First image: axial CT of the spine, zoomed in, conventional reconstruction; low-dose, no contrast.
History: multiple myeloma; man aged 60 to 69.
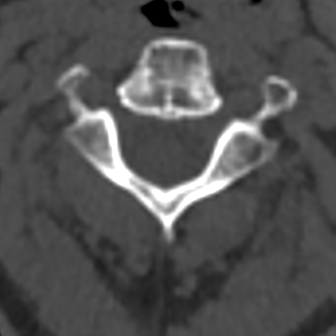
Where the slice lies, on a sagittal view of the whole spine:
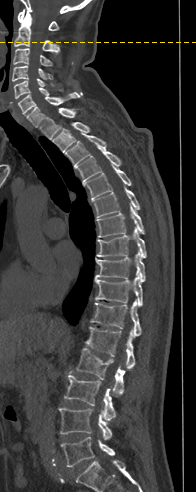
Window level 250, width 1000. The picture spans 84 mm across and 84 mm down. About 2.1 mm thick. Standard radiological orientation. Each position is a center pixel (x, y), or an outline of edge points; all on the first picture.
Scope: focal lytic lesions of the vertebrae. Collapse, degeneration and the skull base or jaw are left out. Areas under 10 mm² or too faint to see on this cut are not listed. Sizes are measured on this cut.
Level: C2.
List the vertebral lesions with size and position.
- Lytic lesion, 6 by 4 mm, seen as 2 separate areas, of which the first was measured, center (183, 97) and center (156, 97).